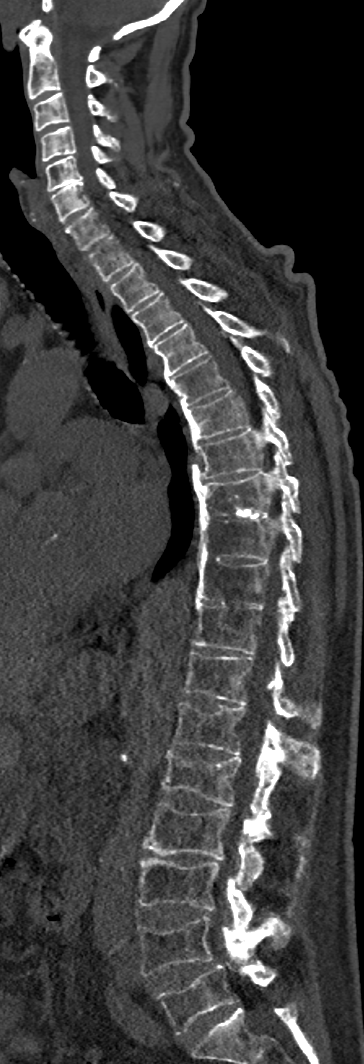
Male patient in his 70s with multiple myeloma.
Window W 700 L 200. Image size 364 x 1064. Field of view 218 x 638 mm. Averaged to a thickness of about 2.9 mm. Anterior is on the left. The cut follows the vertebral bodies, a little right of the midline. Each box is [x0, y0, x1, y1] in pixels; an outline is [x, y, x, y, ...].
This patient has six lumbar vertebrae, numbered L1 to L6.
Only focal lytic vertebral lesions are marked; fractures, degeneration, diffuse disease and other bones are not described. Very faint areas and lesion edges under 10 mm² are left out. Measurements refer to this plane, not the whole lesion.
Sagittal CT reformat of the spine, standard (polyenergetic) image; low-dose technique without contrast.
Vertebrae in view: C1 to L6.
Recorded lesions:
Lytic lesion, 12 by 5 mm, at [31, 67, 38, 85]; attenuation near 50 HU. Lytic lesion, 10 by 6 mm, at [49, 166, 58, 181]; attenuation near 20 HU. Lytic lesion, 5 by 3 mm, at [62, 207, 67, 214]. Lytic lesion, 5 by 4 mm, at [77, 191, 83, 198]. Lytic lesion, 6 by 4 mm, at [95, 217, 103, 223]. Lytic lesion, 7 by 4 mm, at [119, 285, 126, 295]. 8 by 6 mm lytic lesion, at [207, 446, 217, 457]. 16 by 12 mm lytic lesion, at [210, 486, 232, 512]; attenuation near 10 HU. Lytic lesion, 49 by 31 mm, outline [214, 522, 235, 522, 240, 532, 253, 533, 255, 531, 249, 528, 256, 529, 257, 541, 251, 536, 238, 536, 238, 545, 233, 546, 230, 552, 222, 552, 215, 557, 216, 564, 221, 567, 245, 571, 243, 574, 248, 576, 247, 580, 237, 581, 242, 592, 240, 597, 226, 598, 217, 587, 213, 595, 206, 592, 209, 525]; attenuation near 0 HU. Lytic lesion, 19 by 10 mm, seen as 2 separate areas, of which the first was measured, [201, 609, 217, 640] and [225, 603, 243, 629]; attenuation near 10 HU. Lytic lesion, 16 by 9 mm, at [194, 659, 213, 682]; attenuation near 0 HU. 12 by 9 mm lytic lesion, at [201, 727, 220, 741]; attenuation near 10 HU. Lytic lesion, 4 by 2 mm, at [204, 779, 210, 782]. Lytic lesion, 28 by 19 mm, seen as 2 separate areas, of which the first was measured, outline [158, 866, 165, 867, 167, 870, 174, 868, 177, 870, 177, 873, 185, 875, 185, 877, 178, 888, 176, 884, 174, 885, 174, 891, 170, 887, 166, 887, 164, 891, 165, 895, 163, 895, 161, 899, 155, 897, 147, 900, 146, 895, 150, 890, 147, 887, 147, 874, 150, 869] and [192, 867, 209, 898]; attenuation near -10 HU. Lytic lesion, 17 by 9 mm, seen as 2 separate areas, of which the first was measured, [148, 936, 167, 961] and [177, 934, 183, 942]; attenuation near -10 HU. Lytic lesion, 20 by 10 mm, at [189, 926, 205, 959]; attenuation near 20 HU. Lytic lesion, 7 by 5 mm, at [176, 1017, 186, 1025]. 14 by 7 mm lytic lesion, at [210, 981, 228, 999]; attenuation near 10 HU.
In all, 18 lytic lesions on this image. Largest: 49 by 31 mm.